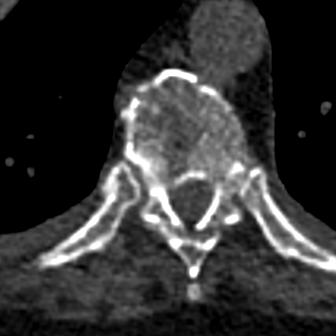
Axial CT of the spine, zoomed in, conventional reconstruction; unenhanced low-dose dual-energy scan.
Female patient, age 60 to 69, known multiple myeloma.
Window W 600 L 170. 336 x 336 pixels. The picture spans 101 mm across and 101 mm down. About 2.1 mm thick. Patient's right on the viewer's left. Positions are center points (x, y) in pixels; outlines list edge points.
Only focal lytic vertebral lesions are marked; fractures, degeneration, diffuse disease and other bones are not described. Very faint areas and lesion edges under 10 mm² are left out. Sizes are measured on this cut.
The slice lies in the thoracic spine.
Spine lesions on this image:
21 x 12 mm focal lytic lesion, seen as 2 separate areas, of which the first was measured, outline (151, 92) (160, 92) (167, 101) (175, 104) (187, 119) (201, 126) (202, 133) (189, 150) (169, 150) (165, 145) (167, 136) (154, 126) (138, 119) (141, 111) (147, 111) (152, 117) (159, 111) (158, 104) (150, 96) and center (190, 96); attenuation near 50 HU.
In all, one focal lytic lesion on this image.